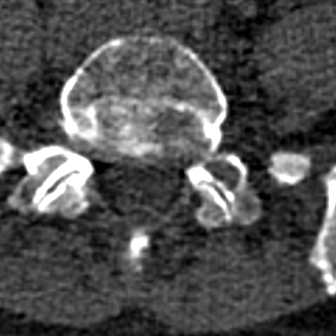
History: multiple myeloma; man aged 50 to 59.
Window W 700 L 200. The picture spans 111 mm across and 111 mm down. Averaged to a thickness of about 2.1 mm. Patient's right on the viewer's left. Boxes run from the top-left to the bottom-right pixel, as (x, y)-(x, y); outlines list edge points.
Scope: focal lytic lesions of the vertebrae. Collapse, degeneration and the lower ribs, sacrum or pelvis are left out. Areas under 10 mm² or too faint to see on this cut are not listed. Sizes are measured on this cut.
Transverse CT image centered on the spine, conventional image; non-contrast, dual-layer spectral CT.
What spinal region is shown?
Region: lumbar spine.
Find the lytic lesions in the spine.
- 6 x 5 mm lytic lesion, at (117, 56)-(132, 72).
- 7 x 4 mm lytic lesion, at (148, 65)-(166, 80).
- 5 x 4 mm lytic lesion, at (171, 87)-(186, 100).